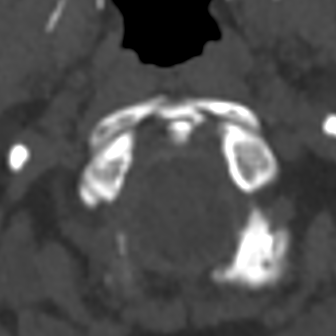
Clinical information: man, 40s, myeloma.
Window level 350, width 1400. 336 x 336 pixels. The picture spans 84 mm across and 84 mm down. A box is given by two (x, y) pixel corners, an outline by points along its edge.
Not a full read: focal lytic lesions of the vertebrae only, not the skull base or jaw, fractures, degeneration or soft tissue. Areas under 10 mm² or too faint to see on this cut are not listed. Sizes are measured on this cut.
Transverse CT image centered on the spine, conventional image; unenhanced low-dose dual-energy scan.
Level: C1.
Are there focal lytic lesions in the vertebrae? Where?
No focal lytic lesion is marked on this image.